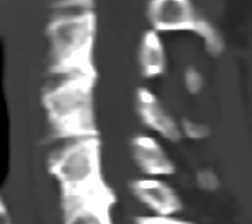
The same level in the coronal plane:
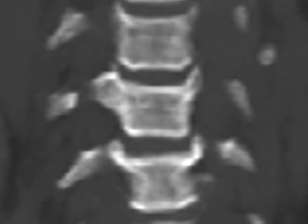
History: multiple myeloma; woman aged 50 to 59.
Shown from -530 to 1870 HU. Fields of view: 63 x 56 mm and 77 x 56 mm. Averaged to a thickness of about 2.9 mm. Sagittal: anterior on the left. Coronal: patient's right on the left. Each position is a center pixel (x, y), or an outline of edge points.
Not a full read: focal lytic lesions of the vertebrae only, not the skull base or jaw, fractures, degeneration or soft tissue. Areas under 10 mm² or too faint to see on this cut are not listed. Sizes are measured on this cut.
Sagittal and coronal CT close-ups of one vertebra, 40 keV virtual monoenergetic image; low-dose technique without contrast.
Cervical spine.
Centered on C4. Neighbors in view: C2, C3, C5 and C6.
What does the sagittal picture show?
No lytic lesion is recorded on this cut.
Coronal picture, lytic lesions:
No lytic lesion is recorded on this cut.